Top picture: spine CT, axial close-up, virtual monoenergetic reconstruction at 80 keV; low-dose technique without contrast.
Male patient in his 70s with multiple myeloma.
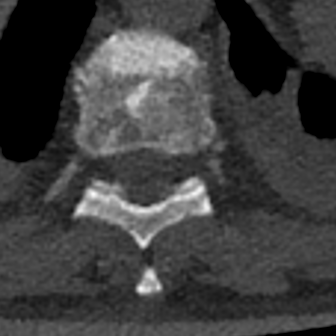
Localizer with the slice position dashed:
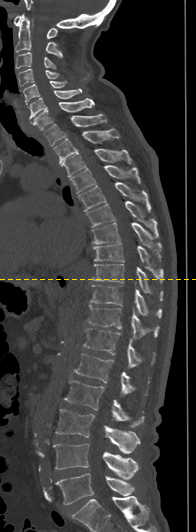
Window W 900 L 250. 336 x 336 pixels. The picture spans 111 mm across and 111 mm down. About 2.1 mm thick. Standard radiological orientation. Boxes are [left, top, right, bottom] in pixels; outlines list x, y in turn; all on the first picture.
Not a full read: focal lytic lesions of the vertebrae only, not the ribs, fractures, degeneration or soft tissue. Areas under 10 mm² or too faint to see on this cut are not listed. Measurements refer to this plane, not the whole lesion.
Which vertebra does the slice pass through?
Levels in the slice: T8 and T9.
Vertebra: [74, 32, 215, 247].
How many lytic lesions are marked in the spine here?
Two lytic lesions.
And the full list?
- 10 x 5 mm lytic lesion, outline [117, 109, 126, 116, 126, 119, 106, 132, 101, 131, 98, 128, 98, 119, 104, 118, 110, 121, 113, 112].
- 8 x 6 mm lytic lesion, at [118, 124, 141, 143].